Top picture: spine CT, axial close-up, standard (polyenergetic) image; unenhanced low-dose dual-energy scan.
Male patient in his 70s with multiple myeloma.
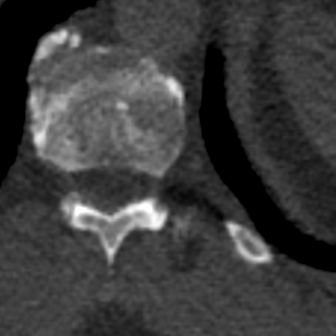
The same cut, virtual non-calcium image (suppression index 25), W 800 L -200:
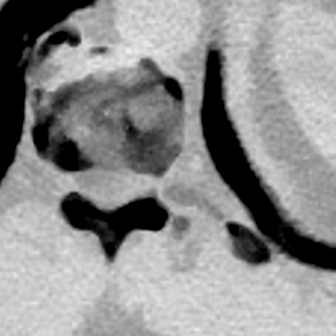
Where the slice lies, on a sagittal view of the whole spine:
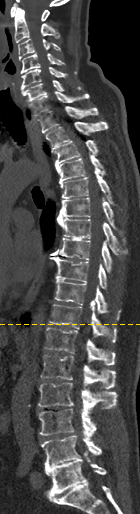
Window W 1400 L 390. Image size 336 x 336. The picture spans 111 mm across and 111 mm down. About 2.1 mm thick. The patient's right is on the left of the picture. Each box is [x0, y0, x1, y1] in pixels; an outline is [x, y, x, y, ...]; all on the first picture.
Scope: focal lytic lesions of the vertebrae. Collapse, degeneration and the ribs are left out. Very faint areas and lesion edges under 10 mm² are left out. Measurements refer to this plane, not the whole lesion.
The slice cuts parts of T11 and T12.
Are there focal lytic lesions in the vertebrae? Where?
No lytic lesion is recorded on this cut.